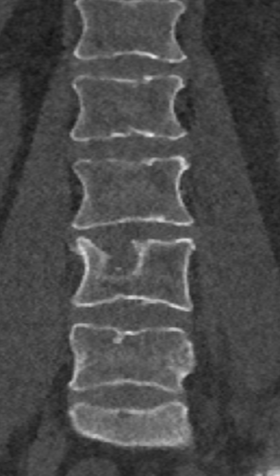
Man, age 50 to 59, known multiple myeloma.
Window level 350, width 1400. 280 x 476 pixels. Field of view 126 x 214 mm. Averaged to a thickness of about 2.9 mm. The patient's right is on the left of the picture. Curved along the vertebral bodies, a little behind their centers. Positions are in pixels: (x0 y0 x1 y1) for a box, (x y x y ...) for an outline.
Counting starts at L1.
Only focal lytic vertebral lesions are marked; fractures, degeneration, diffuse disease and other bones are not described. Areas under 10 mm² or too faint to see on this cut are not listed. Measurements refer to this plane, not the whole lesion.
Spine CT, coronal reformat, conventional image; low-dose technique without contrast.
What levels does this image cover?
Vertebrae in view: L1 to L5.
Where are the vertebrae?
L1: (74 0 186 62); L2: (70 74 186 141); L3: (72 156 192 228); L4: (72 238 194 310); L5: (68 322 194 393)
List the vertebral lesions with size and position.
8 mm focal osteolytic lesion, at (147 96 164 112).